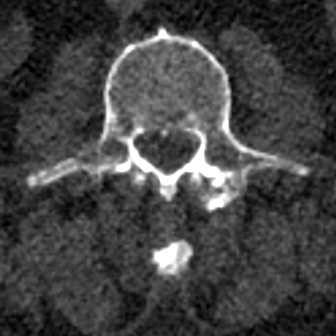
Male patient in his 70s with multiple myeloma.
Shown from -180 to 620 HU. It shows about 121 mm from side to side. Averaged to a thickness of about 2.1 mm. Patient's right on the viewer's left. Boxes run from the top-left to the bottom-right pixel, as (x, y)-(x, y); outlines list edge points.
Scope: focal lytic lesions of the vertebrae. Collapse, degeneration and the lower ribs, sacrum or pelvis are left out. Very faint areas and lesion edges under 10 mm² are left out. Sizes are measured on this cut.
Spine CT, axial close-up, standard (polyenergetic) image; low-dose technique without contrast.
Region: lumbar spine.
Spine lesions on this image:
- Lytic lesion, 6 mm, at (120, 117)-(132, 133).